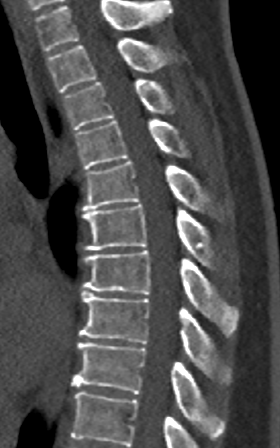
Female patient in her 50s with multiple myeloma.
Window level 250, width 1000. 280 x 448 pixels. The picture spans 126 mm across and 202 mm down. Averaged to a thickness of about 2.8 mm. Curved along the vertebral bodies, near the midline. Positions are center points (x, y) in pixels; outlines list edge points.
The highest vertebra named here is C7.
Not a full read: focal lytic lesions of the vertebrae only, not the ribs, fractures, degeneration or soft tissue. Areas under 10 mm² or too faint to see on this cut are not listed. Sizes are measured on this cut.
Sagittal reconstruction of a spine CT, standard (polyenergetic) image; non-contrast, dual-layer spectral CT.
The image shows C7 to T10.
Spine lesions on this image:
| Finding | Size | Location |
|---|---|---|
| focal osteolytic lesion | 6 by 4 mm | center (46, 38) |
| focal osteolytic lesion | 6 by 3 mm | center (172, 142) |
| focal osteolytic lesion | 7 by 3 mm | center (103, 226) |
| focal osteolytic lesion | 9 by 4 mm | center (102, 271) |